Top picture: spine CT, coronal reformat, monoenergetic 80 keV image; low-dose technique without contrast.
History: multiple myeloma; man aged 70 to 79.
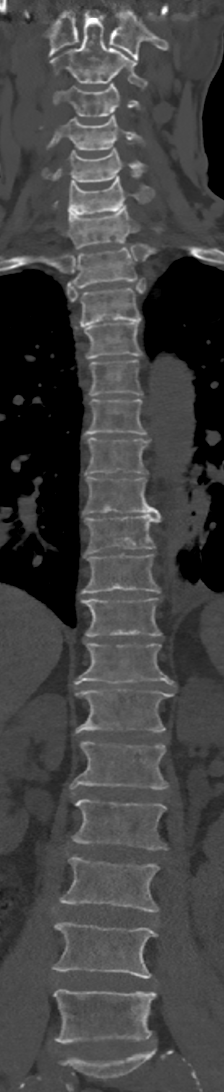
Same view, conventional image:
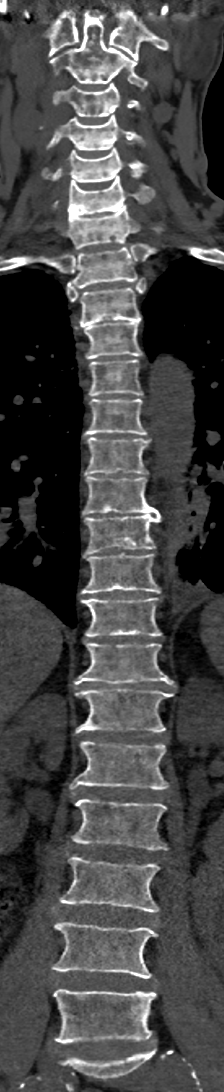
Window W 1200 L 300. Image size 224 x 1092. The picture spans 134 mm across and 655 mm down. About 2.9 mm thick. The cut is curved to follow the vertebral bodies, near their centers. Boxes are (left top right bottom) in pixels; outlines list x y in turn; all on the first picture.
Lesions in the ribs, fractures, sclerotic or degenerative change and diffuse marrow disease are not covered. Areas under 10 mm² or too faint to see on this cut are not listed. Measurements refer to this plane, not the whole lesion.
Vertebrae in view: C1 to L5.
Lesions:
| Label | Size on this cut | Position |
|---|---|---|
| osteolytic lesion | 5 x 4 mm | (61 57 67 63) |
| osteolytic lesion | 16 x 10 mm | (76 44 102 67) |
| osteolytic lesion | 10 x 6 mm | in 3 parts (size of the first), (71 92 81 105), (87 105 94 114) and (86 95 93 101) |
| osteolytic lesion | 6 x 4 mm | (128 310 136 316) |
| osteolytic lesion | 7 x 6 mm | (123 328 132 338) |
| osteolytic lesion | 9 x 6 mm | (96 365 105 378) |
| osteolytic lesion | 9 x 7 mm | (112 414 123 427) |
| osteolytic lesion | 5 x 4 mm | (116 525 122 531) |
| osteolytic lesion | 4 x 3 mm | (139 564 145 569) |
| osteolytic lesion | 6 x 4 mm | (128 604 136 611) |
| osteolytic lesion | 5 x 3 mm | (118 694 123 701) |